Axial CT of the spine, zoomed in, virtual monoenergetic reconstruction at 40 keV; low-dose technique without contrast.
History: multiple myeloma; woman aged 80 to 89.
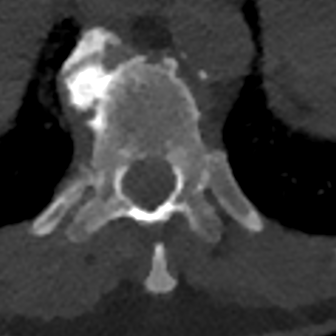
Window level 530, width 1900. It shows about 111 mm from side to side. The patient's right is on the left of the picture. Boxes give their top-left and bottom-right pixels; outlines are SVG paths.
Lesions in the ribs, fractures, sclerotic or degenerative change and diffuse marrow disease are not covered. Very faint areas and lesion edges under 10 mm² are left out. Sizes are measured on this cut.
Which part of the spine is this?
Region: thoracic spine.
Vertebra: x1=65 y1=33 x2=220 y2=241.
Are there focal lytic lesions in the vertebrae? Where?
No lytic lesion was outlined on this cut.